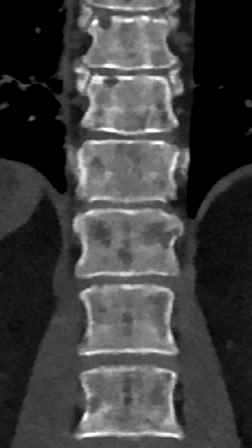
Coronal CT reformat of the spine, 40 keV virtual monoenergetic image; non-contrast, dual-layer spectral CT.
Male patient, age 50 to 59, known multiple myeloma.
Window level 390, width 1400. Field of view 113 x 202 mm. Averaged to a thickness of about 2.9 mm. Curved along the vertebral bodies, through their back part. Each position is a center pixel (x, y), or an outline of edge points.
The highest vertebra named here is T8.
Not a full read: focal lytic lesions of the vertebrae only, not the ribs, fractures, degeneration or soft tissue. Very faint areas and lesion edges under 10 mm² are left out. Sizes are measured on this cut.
Levels shown: T8 to L2.
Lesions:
Focal lytic lesion, 7 by 6 mm, at center (105, 22).
Focal lytic lesion, 7 by 4 mm, at center (110, 82).
Focal lytic lesion, 5 by 3 mm, at center (163, 117).
Focal lytic lesion, 5 by 4 mm, at center (96, 162).
Focal lytic lesion, 14 by 9 mm, at center (99, 233).
Focal lytic lesion, 9 by 6 mm, at center (124, 257).
Focal lytic lesion, 12 by 8 mm, outline (155, 223) (162, 224) (162, 229) (165, 232) (172, 232) (171, 237) (167, 241) (167, 247) (165, 248) (156, 237) (147, 234).
Focal lytic lesion, 8 by 4 mm, at center (127, 386).